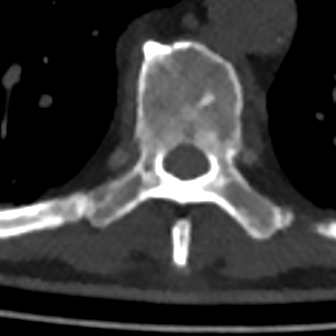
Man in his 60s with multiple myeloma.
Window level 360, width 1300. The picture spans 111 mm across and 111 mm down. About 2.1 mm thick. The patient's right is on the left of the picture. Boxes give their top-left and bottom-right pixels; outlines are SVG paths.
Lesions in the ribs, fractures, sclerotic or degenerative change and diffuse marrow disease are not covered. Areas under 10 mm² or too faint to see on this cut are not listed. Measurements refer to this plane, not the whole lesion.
Axial CT slice, enlarged on the vertebra, virtual monoenergetic reconstruction at 40 keV; low-dose, no contrast.
Region: thoracic spine.
Levels in the slice: T9 and T10.
T10 lies at x1=88 y1=42 x2=280 y2=237.
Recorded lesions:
No focal lytic lesion is marked on this image.